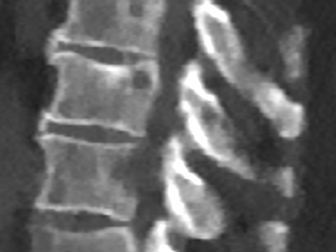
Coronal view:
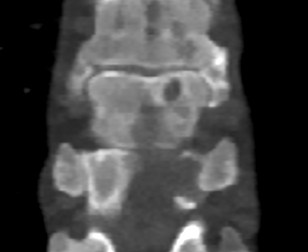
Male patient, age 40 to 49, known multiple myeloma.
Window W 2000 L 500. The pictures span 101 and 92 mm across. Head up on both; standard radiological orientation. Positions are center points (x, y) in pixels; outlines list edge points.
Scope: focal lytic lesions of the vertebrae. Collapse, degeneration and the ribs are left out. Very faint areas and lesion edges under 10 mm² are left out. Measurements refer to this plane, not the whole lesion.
Sagittal and coronal CT close-ups of one vertebra, monoenergetic 40 keV image; non-contrast, dual-layer spectral CT.
The pictures show the thoracic spine.
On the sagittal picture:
| Label | Size on this cut | Position |
|---|---|---|
| focal lytic lesion | partly shown | center (136, 8) |
| focal lytic lesion | 8 by 6 mm | outline (137, 71) (143, 71) (148, 76) (148, 87) (143, 90) (124, 83) |
| focal lytic lesion | 8 by 5 mm | outline (54, 179) (59, 179) (65, 185) (62, 202) (48, 200) (49, 193) (55, 187) |
| focal lytic lesion | 6 by 3 mm | center (71, 152) |
| focal lytic lesion | 13 by 9 mm | outline (134, 149) (140, 149) (142, 153) (136, 172) (135, 188) (128, 190) (124, 186) (129, 180) (112, 178) (110, 166) (118, 160) (125, 162) (134, 153) |
| focal lytic lesion | partly shown | outline (30, 227) (43, 227) (53, 234) (49, 251) (32, 251) (37, 249) (39, 244) (38, 238) (29, 231) |
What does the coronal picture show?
| Label | Size on this cut | Position |
|---|---|---|
| focal lytic lesion | partly shown | in 3 parts, outline (152, 0) (159, 6) (159, 19) (150, 34) (147, 31) (145, 11), center (186, 47) and center (177, 29) |
| focal lytic lesion | 7 by 5 mm | center (171, 90) |
| focal lytic lesion | 12 by 7 mm | outline (181, 159) (191, 159) (195, 162) (193, 196) (177, 193) (173, 163) |
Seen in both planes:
Sagittal center (136, 80) matches coronal center (171, 90); AP 7 mm, transverse 5 mm, craniocaudal 7 mm.
Sagittal center (126, 169) matches coronal center (184, 177); AP 10 mm, transverse 7 mm, craniocaudal 12 mm.